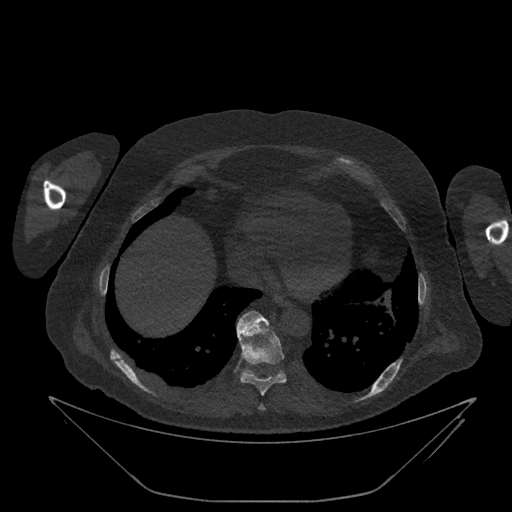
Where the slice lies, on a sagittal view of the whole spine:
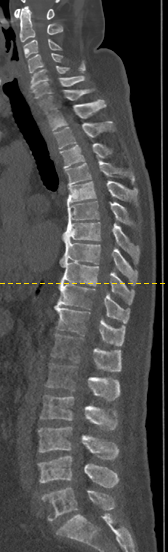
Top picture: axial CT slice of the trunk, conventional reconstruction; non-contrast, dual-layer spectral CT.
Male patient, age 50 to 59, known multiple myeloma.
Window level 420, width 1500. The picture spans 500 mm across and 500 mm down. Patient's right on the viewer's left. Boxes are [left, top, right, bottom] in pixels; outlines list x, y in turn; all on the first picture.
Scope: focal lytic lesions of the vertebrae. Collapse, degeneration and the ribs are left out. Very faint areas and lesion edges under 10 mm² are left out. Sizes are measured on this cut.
The slice cuts parts of T9 and T10.
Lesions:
No focal lytic lesion is marked on this image.